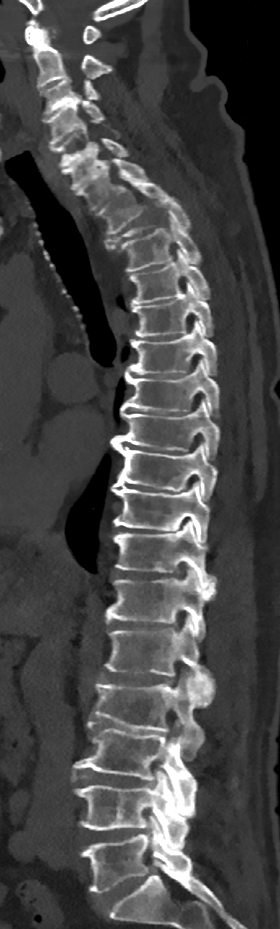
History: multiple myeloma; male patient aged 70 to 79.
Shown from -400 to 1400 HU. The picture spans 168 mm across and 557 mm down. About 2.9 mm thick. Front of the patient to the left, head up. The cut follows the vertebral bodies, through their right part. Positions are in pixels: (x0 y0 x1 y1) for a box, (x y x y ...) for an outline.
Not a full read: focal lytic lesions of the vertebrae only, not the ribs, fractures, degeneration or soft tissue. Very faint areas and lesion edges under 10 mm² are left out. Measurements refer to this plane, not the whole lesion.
Sagittal reconstruction of a spine CT, virtual monoenergetic reconstruction at 40 keV; unenhanced low-dose dual-energy scan.
Levels shown: C1 to L5.
Vertebrae:
C1: (25 20 99 45)
C2: (33 26 112 87)
C3: (40 77 99 114)
C4: (43 96 103 148)
C5: (53 120 96 166)
C6: (63 139 127 188)
C7: (76 159 146 209)
T1: (98 177 168 233)
T2: (105 199 190 248)
T3: (121 221 200 271)
T4: (131 250 210 304)
T5: (133 284 211 336)
T6: (129 322 216 374)
T7: (123 362 218 411)
T8: (112 402 218 457)
T9: (112 442 216 499)
T10: (113 483 208 541)
T11: (113 523 211 588)
T12: (107 571 215 638)
L1: (105 618 213 705)
L2: (95 673 203 752)
L3: (74 722 197 814)
L4: (76 772 189 848)
L5: (81 819 192 891)
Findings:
[{"label": "osteolytic lesion", "size": "15 x 8 mm", "location": "(66 134 86 153)"},
{"label": "osteolytic lesion", "size": "14 x 8 mm", "location": "(157 309 169 330)"},
{"label": "osteolytic lesion", "size": "13 x 6 mm", "location": "(131 499 151 509)"},
{"label": "osteolytic lesion", "size": "7 x 4 mm", "location": "(180 541 190 548)"},
{"label": "osteolytic lesion", "size": "7 x 3 mm", "location": "(185 594 195 598)"},
{"label": "osteolytic lesion", "size": "20 x 7 mm", "location": "(104 758 136 770)"}]